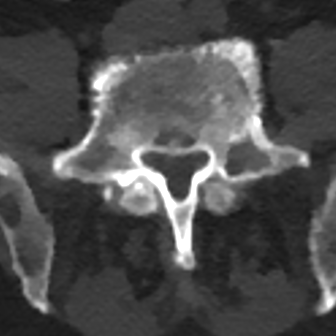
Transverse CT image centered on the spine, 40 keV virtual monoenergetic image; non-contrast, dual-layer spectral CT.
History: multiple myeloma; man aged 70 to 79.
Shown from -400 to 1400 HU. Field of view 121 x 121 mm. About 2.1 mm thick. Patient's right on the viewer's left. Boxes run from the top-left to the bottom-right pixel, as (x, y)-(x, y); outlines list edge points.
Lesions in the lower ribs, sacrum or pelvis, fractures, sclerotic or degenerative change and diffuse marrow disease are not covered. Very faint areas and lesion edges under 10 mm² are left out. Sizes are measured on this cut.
Region: lumbar spine.
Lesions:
Osteolytic lesion, 1.0 x 0.5 cm, at (154, 126)-(180, 144).
In all, one osteolytic lesion on this image.